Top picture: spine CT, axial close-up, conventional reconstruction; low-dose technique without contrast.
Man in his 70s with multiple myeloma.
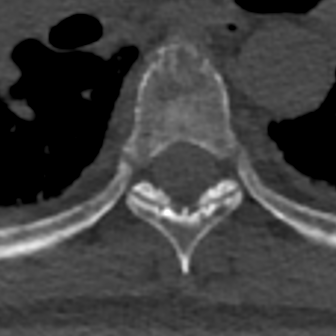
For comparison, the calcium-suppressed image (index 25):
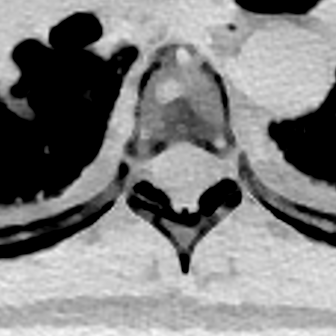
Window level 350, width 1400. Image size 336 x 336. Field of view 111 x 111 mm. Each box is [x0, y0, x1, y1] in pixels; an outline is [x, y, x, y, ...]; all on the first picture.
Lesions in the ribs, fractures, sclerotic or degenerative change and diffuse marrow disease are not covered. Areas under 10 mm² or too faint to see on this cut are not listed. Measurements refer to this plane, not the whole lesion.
Thoracic spine.
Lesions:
Focal osteolytic lesion, 10 mm, at [156, 80, 184, 102]. Focal osteolytic lesion, 5 mm, at [176, 50, 189, 64].
Total: two focal osteolytic lesions. Largest: 10 mm.